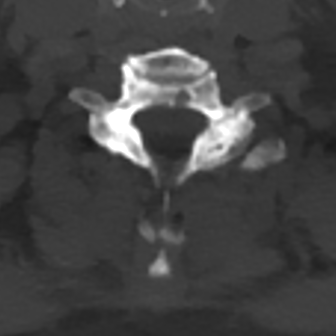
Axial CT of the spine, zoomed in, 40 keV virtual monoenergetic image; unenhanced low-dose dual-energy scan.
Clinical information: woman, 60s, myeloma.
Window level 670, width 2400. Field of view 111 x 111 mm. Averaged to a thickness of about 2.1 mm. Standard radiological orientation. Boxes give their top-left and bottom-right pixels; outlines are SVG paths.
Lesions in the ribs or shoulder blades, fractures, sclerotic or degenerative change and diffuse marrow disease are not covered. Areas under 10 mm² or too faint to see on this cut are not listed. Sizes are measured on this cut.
Region: cervical and thoracic spine.
Vertebra: x1=69 y1=67 x2=269 y2=234.
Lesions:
No lytic lesion is recorded on this cut.